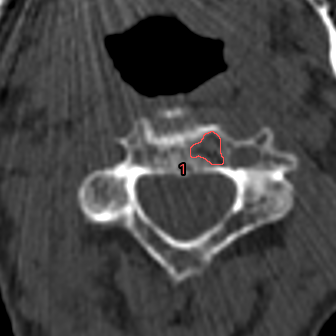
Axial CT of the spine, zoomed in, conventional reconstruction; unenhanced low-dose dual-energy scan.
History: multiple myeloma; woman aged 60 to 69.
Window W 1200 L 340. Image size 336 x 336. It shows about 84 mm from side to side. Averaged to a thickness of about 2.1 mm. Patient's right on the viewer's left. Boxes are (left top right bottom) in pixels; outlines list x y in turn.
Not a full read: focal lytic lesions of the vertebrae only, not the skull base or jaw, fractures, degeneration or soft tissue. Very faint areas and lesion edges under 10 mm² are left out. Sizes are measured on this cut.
Region: cervical spine.
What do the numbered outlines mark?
1. 9 x 7 mm focal osteolytic lesion, at (191 132 222 163).